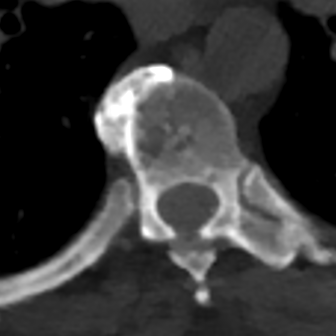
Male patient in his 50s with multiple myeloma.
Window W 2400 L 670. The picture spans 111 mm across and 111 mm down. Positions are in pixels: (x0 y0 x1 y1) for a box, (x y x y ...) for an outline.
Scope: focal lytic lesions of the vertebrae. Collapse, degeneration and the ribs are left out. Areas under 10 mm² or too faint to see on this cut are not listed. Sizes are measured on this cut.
Transverse CT image centered on the spine, virtual monoenergetic reconstruction at 40 keV; non-contrast, dual-layer spectral CT.
The slice lies in the thoracic spine.
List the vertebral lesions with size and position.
Focal lytic lesion, 11 x 8 mm, outline (150 126 160 126 165 131 165 142 157 158 151 157 139 147 139 143 145 139).
In all, one focal lytic lesion on this image.